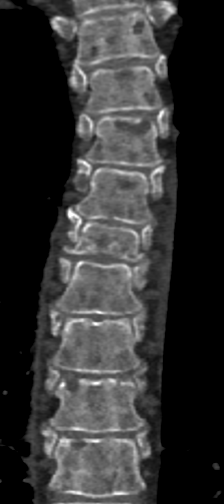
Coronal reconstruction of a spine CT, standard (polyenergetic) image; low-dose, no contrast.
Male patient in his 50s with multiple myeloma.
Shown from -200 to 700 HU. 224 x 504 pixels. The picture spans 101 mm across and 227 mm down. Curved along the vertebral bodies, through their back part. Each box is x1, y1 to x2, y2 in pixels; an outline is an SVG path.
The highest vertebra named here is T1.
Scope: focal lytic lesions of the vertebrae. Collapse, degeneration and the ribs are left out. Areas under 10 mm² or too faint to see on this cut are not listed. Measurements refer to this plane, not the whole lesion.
Vertebrae in view: T1 to T10.
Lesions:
Osteolytic lesion, 7 x 5 mm, seen as 2 separate areas, of which the first was measured, x1=133 y1=20 x2=143 y2=33 and x1=140 y1=40 x2=149 y2=48. 9 x 4 mm osteolytic lesion, at x1=115 y1=71 x2=134 y2=79. Osteolytic lesion, 7 x 4 mm, at x1=93 y1=144 x2=102 y2=158. Osteolytic lesion, 16 x 8 mm, outline M143 119H147L150 122V127L142 136L128 132L125 129L116 128L114 125L115 122H126L130 126H135Z. 8 x 5 mm osteolytic lesion, at x1=118 y1=178 x2=136 y2=188. Osteolytic lesion, 7 x 6 mm, at x1=96 y1=235 x2=109 y2=247. Osteolytic lesion, 4 x 3 mm, at x1=62 y1=350 x2=69 y2=358. 7 x 6 mm osteolytic lesion, at x1=66 y1=379 x2=78 y2=391. 7 x 4 mm osteolytic lesion, at x1=71 y1=440 x2=85 y2=449. Osteolytic lesion, 5 x 3 mm, at x1=127 y1=475 x2=134 y2=485.
In all, ten osteolytic lesions on this image. The largest measures 16 x 8 mm.